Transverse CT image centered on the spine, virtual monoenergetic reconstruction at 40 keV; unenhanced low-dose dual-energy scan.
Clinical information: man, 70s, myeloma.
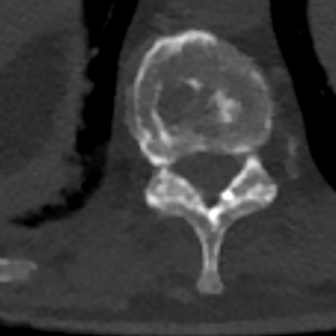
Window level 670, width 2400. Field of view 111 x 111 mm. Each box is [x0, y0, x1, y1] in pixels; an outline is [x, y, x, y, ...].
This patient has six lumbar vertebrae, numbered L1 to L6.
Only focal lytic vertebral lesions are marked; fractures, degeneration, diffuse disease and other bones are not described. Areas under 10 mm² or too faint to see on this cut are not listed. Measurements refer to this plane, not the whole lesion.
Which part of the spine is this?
The slice lies in the thoracic spine.
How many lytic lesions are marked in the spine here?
One focal lytic lesion.
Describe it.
- Focal lytic lesion, 15 x 10 mm, outline [165, 81, 168, 81, 172, 87, 186, 84, 193, 90, 192, 97, 181, 111, 176, 124, 168, 124, 158, 114, 158, 100, 164, 90].